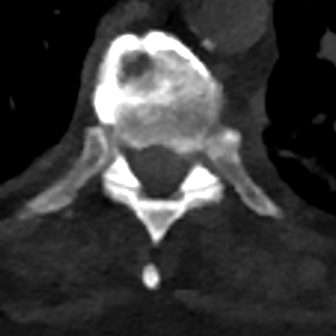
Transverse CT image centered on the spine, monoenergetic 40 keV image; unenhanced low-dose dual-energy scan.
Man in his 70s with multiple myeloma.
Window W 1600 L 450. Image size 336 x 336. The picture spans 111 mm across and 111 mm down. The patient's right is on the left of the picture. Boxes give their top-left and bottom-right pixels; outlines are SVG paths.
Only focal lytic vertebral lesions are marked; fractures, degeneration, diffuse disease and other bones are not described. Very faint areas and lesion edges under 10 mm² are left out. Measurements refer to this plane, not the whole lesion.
Region: thoracic spine.
Levels in the slice: T7, T8 and T9.
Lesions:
Focal lytic lesion, 12 x 6 mm, at x1=122 y1=53 x2=148 y2=80.
In all, one focal lytic lesion on this image.